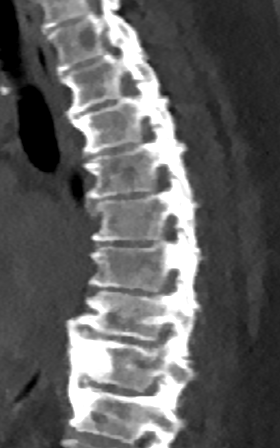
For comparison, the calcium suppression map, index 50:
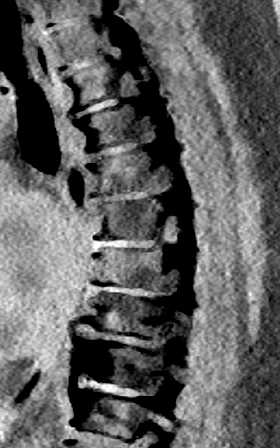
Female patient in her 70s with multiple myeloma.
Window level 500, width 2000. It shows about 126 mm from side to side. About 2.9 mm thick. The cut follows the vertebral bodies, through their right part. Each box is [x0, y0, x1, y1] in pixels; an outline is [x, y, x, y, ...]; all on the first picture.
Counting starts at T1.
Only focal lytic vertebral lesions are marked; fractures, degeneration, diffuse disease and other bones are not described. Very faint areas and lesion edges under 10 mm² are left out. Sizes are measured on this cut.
First image: spine CT, sagittal reformat, virtual monoenergetic reconstruction at 40 keV; non-contrast, dual-layer spectral CT.
Levels shown: T1 to T11.
Findings:
10 x 7 mm focal lytic lesion, at [80, 27, 94, 49].
18 x 8 mm focal lytic lesion, outline [103, 64, 108, 64, 111, 67, 103, 73, 102, 82, 95, 82, 92, 84, 92, 87, 88, 87, 85, 83, 76, 82, 76, 80, 82, 76, 80, 73, 94, 71, 95, 68, 100, 67].
8 x 3 mm focal lytic lesion, at [102, 170, 109, 188].
8 x 6 mm focal lytic lesion, in 2 parts (size of the first), [121, 166, 135, 181] and [111, 161, 119, 173].
7 x 5 mm focal lytic lesion, at [107, 313, 118, 326].
6 x 4 mm focal lytic lesion, at [135, 361, 146, 371].
7 x 4 mm focal lytic lesion, at [91, 413, 105, 422].